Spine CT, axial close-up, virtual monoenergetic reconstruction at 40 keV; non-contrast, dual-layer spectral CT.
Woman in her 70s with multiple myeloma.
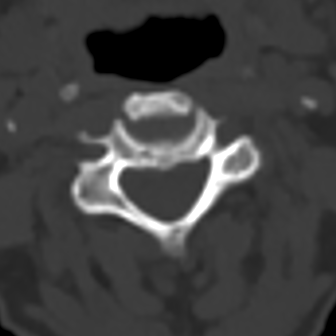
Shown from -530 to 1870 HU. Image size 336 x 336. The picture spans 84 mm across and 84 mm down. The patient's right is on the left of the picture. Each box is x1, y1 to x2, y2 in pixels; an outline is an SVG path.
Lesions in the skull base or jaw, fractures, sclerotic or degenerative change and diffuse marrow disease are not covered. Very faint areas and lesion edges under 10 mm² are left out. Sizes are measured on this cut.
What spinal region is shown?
The slice lies in the cervical spine.
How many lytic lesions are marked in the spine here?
No lytic lesion was outlined on this cut.